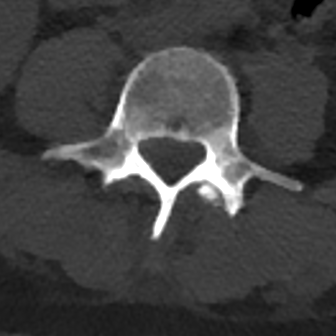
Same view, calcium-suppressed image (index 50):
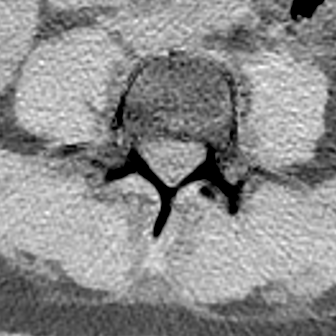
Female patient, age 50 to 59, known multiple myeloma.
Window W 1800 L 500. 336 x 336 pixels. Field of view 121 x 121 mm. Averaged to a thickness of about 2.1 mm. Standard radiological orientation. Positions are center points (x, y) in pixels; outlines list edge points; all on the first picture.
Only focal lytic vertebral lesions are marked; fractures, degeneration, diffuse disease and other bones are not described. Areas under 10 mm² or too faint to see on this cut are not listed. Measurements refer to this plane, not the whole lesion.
First image: axial CT slice, enlarged on the vertebra, virtual monoenergetic reconstruction at 40 keV; low-dose, no contrast.
Region: lumbar spine.
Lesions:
No lytic lesion is recorded on this cut.